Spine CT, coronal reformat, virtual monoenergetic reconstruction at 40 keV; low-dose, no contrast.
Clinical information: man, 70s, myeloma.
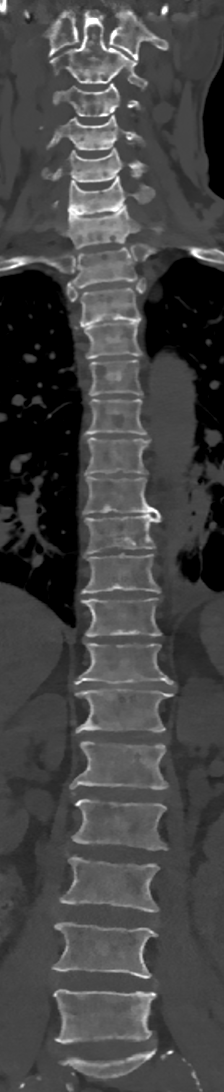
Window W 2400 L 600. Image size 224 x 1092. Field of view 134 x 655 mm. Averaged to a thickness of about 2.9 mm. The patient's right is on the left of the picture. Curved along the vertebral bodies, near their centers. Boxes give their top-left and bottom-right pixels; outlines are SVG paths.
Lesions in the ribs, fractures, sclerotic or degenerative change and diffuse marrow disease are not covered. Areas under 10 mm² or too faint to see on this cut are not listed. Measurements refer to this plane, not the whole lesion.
Levels shown: C1 to L5.
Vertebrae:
C1: x1=46 y1=11 x2=167 y2=60; C2: x1=50 y1=17 x2=146 y2=85; C3: x1=53 y1=84 x2=138 y2=116; C4: x1=48 y1=116 x2=143 y2=149; C5: x1=42 y1=149 x2=145 y2=182; C6: x1=53 y1=172 x2=154 y2=214; C7: x1=63 y1=206 x2=160 y2=248; T1: x1=74 y1=247 x2=137 y2=287; T2: x1=81 y1=288 x2=140 y2=326; T3: x1=85 y1=322 x2=141 y2=358; T4: x1=89 y1=360 x2=142 y2=395; T5: x1=86 y1=399 x2=146 y2=434; T6: x1=85 y1=437 x2=148 y2=473; T7: x1=84 y1=477 x2=157 y2=513; T8: x1=84 y1=515 x2=159 y2=552; T9: x1=82 y1=555 x2=159 y2=592; T10: x1=82 y1=598 x2=161 y2=636; T11: x1=74 y1=643 x2=172 y2=683; T12: x1=76 y1=690 x2=172 y2=732; L1: x1=69 y1=742 x2=167 y2=789; L2: x1=72 y1=799 x2=166 y2=850; L3: x1=59 y1=857 x2=159 y2=911; L4: x1=52 y1=923 x2=156 y2=978; L5: x1=53 y1=989 x2=155 y2=1042
Recorded lesions:
- Focal osteolytic lesion, 5 mm, at x1=61 y1=57 x2=67 y2=63.
- Focal osteolytic lesion, 16 mm, at x1=76 y1=44 x2=102 y2=67.
- Focal osteolytic lesion, 10 mm, seen as 3 separate areas, of which the first was measured, x1=71 y1=92 x2=81 y2=105, x1=87 y1=105 x2=94 y2=114 and x1=86 y1=95 x2=93 y2=101.
- Focal osteolytic lesion, 6 mm, at x1=128 y1=310 x2=136 y2=316.
- Focal osteolytic lesion, 7 mm, at x1=123 y1=328 x2=132 y2=338.
- Focal osteolytic lesion, 9 mm, at x1=96 y1=365 x2=105 y2=378.
- Focal osteolytic lesion, 9 mm, at x1=112 y1=414 x2=123 y2=427.
- Focal osteolytic lesion, 5 mm, at x1=116 y1=525 x2=122 y2=531.
- Focal osteolytic lesion, 6 mm, at x1=128 y1=604 x2=136 y2=611.
- Focal osteolytic lesion, 5 mm, at x1=118 y1=694 x2=123 y2=701.